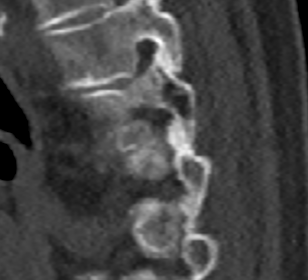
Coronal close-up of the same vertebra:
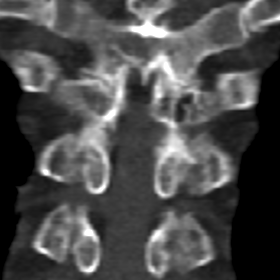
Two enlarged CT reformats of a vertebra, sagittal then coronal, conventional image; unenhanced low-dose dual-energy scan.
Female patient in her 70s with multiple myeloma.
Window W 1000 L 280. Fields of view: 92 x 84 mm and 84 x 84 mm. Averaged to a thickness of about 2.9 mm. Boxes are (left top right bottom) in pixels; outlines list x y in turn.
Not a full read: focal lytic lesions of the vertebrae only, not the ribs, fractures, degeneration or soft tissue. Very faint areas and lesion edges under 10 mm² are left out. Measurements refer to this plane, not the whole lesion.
Thoracic spine.
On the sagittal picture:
11 mm focal lytic lesion, outline (168 83 174 85 173 94 187 99 185 114 181 114 166 98 164 92).
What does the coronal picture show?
Focal lytic lesion, 11 mm, at (117 35 154 55). 7 mm focal lytic lesion, at (177 97 189 119).
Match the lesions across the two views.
The lesion at (164 83 187 114) (sagittal) is the one at (177 97 189 119) (coronal): 7 mm front to back, 4 mm side to side, 9 mm tall.